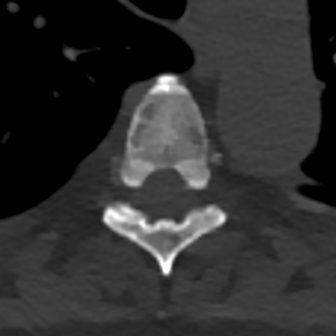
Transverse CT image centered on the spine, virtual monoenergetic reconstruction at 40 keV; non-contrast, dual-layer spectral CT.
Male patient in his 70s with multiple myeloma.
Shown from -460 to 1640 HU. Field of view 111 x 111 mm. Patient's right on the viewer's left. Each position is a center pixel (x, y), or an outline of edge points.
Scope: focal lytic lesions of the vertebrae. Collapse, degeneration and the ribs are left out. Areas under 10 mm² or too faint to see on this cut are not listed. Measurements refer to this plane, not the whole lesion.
The slice lies in the thoracic spine.
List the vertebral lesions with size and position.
5 x 4 mm osteolytic lesion, at center (147, 110).
Total: one osteolytic lesion.